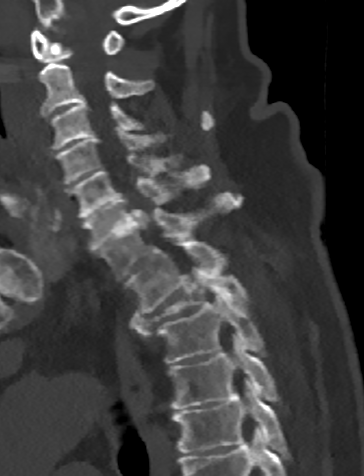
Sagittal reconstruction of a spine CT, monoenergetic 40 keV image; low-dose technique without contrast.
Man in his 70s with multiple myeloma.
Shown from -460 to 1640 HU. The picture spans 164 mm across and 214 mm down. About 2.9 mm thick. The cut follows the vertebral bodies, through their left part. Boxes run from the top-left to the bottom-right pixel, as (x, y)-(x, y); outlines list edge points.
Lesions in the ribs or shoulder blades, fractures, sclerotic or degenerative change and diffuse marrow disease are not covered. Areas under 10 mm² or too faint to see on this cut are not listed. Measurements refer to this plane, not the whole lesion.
The image shows C1 to T6.
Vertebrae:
C1: (31, 30)-(121, 61); C2: (38, 64)-(154, 116); C3: (51, 102)-(143, 149); C4: (55, 128)-(165, 183); C5: (66, 154)-(173, 218); C6: (83, 166)-(208, 248); C7: (99, 192)-(242, 277); T1: (127, 237)-(225, 312); T2: (131, 269)-(245, 334); T3: (159, 291)-(260, 363); T4: (170, 338)-(279, 407); T5: (172, 381)-(286, 451); T6: (179, 432)-(286, 475)
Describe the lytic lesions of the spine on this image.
[{"label": "osteolytic lesion", "size": "0.8 x 0.4 cm", "location": "(188, 381)-(197, 396)"}]